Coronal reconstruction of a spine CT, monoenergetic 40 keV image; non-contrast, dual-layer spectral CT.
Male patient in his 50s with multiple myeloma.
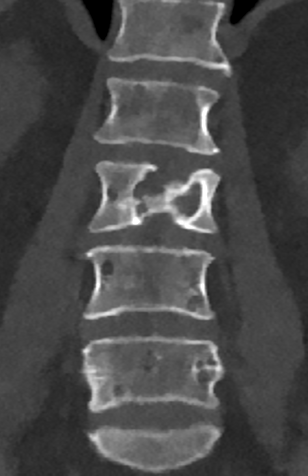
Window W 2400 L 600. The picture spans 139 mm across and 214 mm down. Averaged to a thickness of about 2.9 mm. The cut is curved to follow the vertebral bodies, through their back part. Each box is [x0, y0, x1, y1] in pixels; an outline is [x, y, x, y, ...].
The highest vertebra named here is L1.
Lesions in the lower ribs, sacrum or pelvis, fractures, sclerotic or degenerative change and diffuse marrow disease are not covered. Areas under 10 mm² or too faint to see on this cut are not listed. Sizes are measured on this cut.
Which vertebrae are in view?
The image shows L1 to L5.
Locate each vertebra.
L1: [107, 0, 230, 72]
L2: [94, 78, 219, 154]
L3: [88, 161, 221, 232]
L4: [83, 247, 212, 319]
L5: [83, 337, 221, 411]
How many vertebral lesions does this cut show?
Eight osteolytic lesions.
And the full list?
- Osteolytic lesion, 11 by 5 mm, at [181, 20, 204, 31].
- Osteolytic lesion, 16 by 7 mm, at [118, 96, 152, 111].
- Osteolytic lesion, 5 by 4 mm, at [135, 85, 145, 93].
- Osteolytic lesion, 6 by 4 mm, at [107, 189, 117, 198].
- Osteolytic lesion, 15 by 10 mm, seen as 4 separate areas, of which the first was measured, [133, 172, 164, 197], [176, 185, 199, 215], [145, 213, 173, 222] and [137, 204, 147, 213].
- Osteolytic lesion, 7 by 6 mm, at [101, 260, 113, 274].
- Osteolytic lesion, 10 by 7 mm, at [187, 293, 204, 309].
- Osteolytic lesion, 5 by 4 mm, at [114, 386, 122, 395].